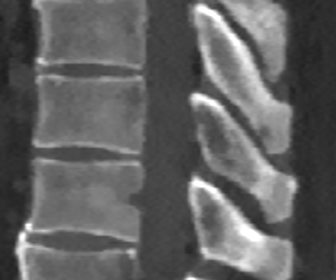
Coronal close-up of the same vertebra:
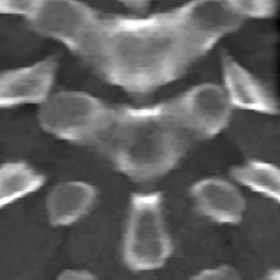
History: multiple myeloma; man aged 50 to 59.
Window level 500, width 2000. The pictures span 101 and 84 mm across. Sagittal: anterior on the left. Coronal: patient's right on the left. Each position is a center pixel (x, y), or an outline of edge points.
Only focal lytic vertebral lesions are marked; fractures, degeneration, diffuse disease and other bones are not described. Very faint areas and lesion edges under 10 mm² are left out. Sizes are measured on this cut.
Two enlarged CT reformats of a vertebra, sagittal then coronal, monoenergetic 40 keV image; low-dose technique without contrast.
Region: thoracic spine.
The pictures are centered on T9. Neighbors in view: T7, T8, T10 and T11.
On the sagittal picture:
- 12 by 6 mm focal lytic lesion, outline (205, 114) (210, 114) (216, 120) (225, 143) (208, 145) (208, 126) (198, 119) (198, 115).
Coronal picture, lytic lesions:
- 11 by 7 mm focal lytic lesion, at center (143, 139).
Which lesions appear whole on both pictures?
The lesion at center (212, 130) (sagittal) is the one at center (143, 139) (coronal): 8 mm front to back, 7 mm side to side, 10 mm tall.